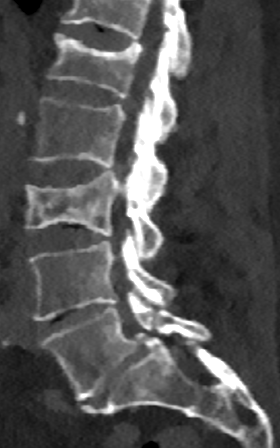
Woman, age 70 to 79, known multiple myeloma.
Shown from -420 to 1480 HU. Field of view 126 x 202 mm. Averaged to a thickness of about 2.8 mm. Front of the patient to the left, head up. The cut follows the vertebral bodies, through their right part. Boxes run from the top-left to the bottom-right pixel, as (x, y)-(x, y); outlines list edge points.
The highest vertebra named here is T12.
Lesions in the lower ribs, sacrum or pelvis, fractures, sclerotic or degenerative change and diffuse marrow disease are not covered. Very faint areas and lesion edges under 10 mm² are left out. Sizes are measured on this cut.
Sagittal CT reformat of the spine, virtual monoenergetic reconstruction at 40 keV; low-dose technique without contrast.
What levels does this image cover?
Levels shown: T12 to L5.
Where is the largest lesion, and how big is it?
10 mm osteolytic lesion, in 3 parts (size of the first), (46, 201)-(65, 214), (32, 209)-(40, 223) and (40, 194)-(49, 203).